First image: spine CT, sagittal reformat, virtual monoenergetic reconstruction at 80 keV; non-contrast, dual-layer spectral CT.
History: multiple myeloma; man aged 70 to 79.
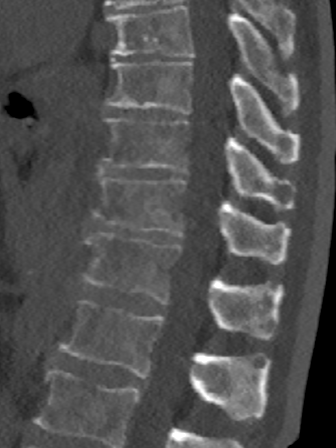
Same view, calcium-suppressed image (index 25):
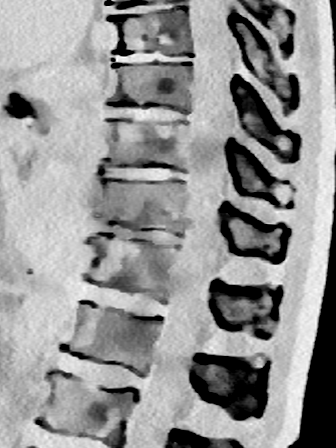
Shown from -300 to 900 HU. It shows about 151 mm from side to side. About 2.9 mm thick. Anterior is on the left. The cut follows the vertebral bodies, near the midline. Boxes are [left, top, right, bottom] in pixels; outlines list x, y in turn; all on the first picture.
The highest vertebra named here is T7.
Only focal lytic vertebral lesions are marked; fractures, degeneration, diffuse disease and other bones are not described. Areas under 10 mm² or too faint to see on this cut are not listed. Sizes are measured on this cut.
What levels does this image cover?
Vertebrae in view: T7 to L2.
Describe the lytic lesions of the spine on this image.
13 x 7 mm focal lytic lesion, in 2 parts (size of the first), [125, 22, 143, 48] and [152, 19, 158, 30].
8 x 6 mm focal lytic lesion, at [156, 125, 171, 138].
8 x 7 mm focal lytic lesion, at [276, 186, 290, 201].
15 x 12 mm focal lytic lesion, outline [114, 240, 129, 242, 137, 245, 139, 248, 136, 255, 133, 255, 132, 252, 125, 253, 119, 259, 121, 267, 117, 270, 111, 265, 111, 261, 107, 256, 109, 244].
14 x 5 mm focal lytic lesion, at [77, 319, 95, 346].